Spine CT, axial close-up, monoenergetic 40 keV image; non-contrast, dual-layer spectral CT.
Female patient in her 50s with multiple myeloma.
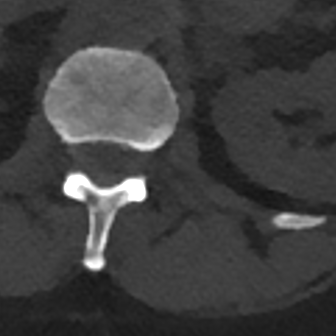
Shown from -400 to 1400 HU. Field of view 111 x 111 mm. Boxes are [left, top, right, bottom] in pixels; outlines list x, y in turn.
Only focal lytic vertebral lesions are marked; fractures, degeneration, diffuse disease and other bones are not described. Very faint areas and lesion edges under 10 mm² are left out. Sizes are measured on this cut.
Lumbar spine.
The vertebra's cross-section is at [45, 48, 178, 270].
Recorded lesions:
No lytic lesion was outlined on this cut.